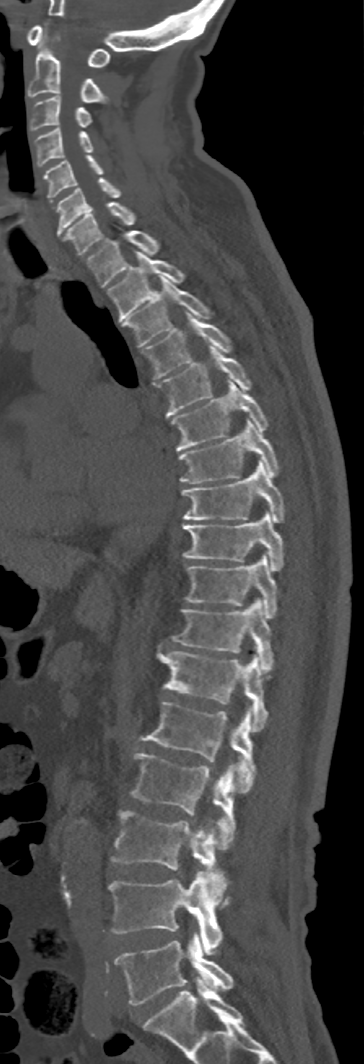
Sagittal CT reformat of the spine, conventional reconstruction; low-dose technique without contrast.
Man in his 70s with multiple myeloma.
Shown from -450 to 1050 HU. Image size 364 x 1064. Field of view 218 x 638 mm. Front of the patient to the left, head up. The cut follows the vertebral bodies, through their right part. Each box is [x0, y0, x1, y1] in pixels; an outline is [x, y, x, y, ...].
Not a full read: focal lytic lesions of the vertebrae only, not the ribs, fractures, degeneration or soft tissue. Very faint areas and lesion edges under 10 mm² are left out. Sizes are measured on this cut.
Levels shown: C1 to L5.
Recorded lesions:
17 x 8 mm lytic lesion, at [33, 64, 47, 90].
12 x 6 mm lytic lesion, at [36, 105, 45, 124].
10 x 8 mm lytic lesion, at [154, 344, 167, 359].
7 x 4 mm lytic lesion, at [161, 383, 170, 392].
7 x 5 mm lytic lesion, at [189, 429, 196, 438].
14 x 5 mm lytic lesion, at [201, 490, 209, 513].
6 x 5 mm lytic lesion, at [199, 529, 207, 537].
5 x 4 mm lytic lesion, at [228, 549, 234, 557].
5 x 3 mm lytic lesion, at [127, 838, 134, 843].